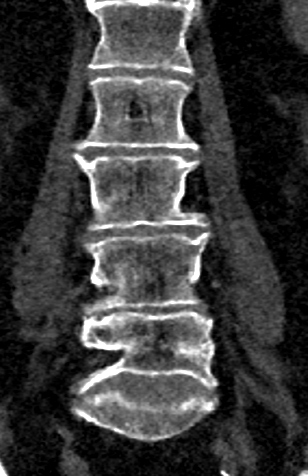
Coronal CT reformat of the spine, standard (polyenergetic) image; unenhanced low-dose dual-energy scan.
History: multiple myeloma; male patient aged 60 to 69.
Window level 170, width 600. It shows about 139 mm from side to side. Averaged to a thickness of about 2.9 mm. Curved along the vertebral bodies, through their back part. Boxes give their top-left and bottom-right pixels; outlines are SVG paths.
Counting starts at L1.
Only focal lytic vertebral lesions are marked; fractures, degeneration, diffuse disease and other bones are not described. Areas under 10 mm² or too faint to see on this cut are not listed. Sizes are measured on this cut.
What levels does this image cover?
Levels shown: L1 to L5.
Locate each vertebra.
L1: x1=87 y1=0 x2=198 y2=72
L2: x1=76 y1=77 x2=196 y2=149
L3: x1=76 y1=155 x2=207 y2=229
L4: x1=87 y1=233 x2=207 y2=310
L5: x1=80 y1=312 x2=216 y2=390
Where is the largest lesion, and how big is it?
- 36 x 23 mm lytic lesion, outline M125 6L161 7L183 13L181 28L175 36L177 42L170 49V55L160 50L148 52L146 57L141 51L130 55L127 46L119 42L113 44L106 31L104 13L106 9L115 11Z.